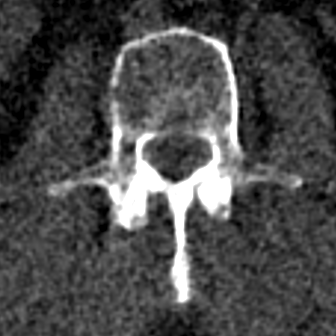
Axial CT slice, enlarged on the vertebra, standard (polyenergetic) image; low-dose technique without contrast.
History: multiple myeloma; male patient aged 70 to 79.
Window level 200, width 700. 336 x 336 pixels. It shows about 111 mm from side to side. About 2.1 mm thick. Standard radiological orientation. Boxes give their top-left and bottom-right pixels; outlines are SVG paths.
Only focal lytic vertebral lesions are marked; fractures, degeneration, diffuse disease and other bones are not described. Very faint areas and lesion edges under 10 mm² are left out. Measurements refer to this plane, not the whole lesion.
Region: lumbar spine.
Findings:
4 by 3 mm focal lytic lesion, at x1=133 y1=51 x2=144 y2=62.
Summary: one focal lytic lesion.